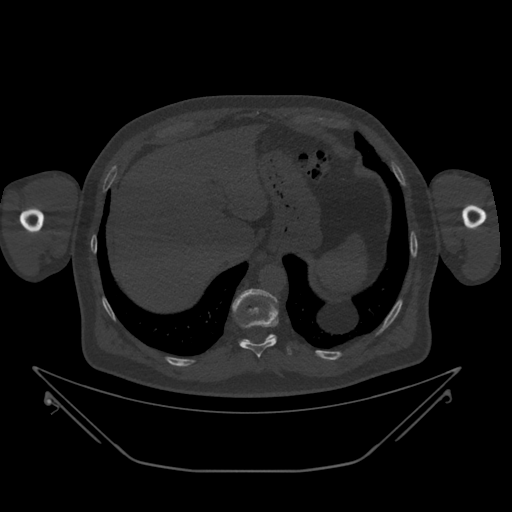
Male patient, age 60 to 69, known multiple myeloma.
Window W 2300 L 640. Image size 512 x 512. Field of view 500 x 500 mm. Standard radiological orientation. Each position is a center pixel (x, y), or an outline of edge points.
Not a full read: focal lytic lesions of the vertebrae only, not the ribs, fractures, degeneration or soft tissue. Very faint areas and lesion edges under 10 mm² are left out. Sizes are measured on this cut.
Axial CT slice of the trunk, conventional reconstruction; low-dose, no contrast.
The slice lies in the thoracic spine.
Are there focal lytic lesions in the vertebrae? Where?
No lytic lesion is recorded on this cut.